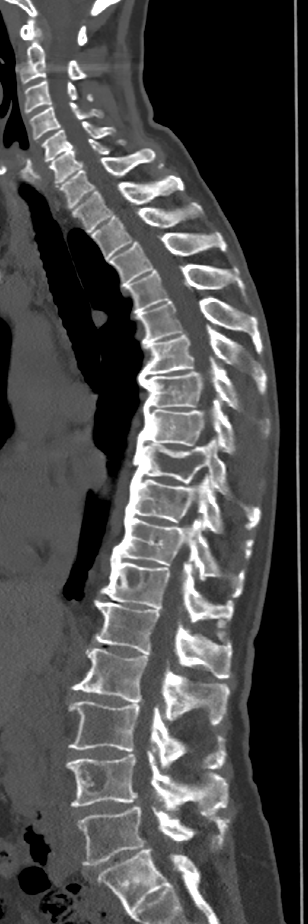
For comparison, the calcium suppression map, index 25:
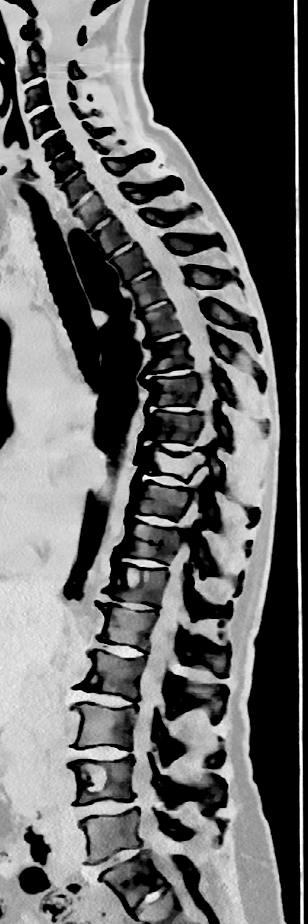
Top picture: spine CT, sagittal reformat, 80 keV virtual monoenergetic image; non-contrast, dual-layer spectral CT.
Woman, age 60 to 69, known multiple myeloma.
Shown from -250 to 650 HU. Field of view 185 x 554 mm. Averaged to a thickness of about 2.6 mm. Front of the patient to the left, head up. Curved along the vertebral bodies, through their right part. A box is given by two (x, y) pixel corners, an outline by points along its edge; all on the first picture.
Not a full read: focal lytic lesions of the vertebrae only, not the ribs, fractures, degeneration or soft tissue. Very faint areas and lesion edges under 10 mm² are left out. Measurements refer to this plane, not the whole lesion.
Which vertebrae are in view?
Vertebrae in view: C1 to L5.
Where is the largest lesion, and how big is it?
29 by 15 mm lytic lesion, outline (156, 452) (177, 459) (186, 458) (193, 453) (197, 453) (202, 456) (202, 460) (199, 464) (194, 466) (185, 477) (175, 472) (161, 470) (161, 466) (157, 461) (158, 457) (155, 455).
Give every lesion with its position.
- 29 by 15 mm lytic lesion, outline (156, 452) (177, 459) (186, 458) (193, 453) (197, 453) (202, 456) (202, 460) (199, 464) (194, 466) (185, 477) (175, 472) (161, 470) (161, 466) (157, 461) (158, 457) (155, 455).
- 10 by 6 mm lytic lesion, at (137, 525)-(148, 539).
- 12 by 6 mm lytic lesion, at (128, 568)-(138, 587).
- 18 by 11 mm lytic lesion, at (87, 764)-(105, 790).